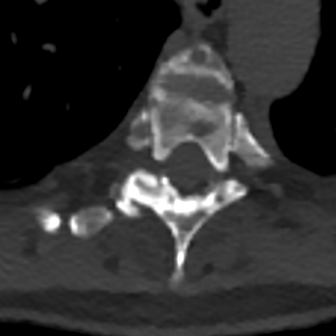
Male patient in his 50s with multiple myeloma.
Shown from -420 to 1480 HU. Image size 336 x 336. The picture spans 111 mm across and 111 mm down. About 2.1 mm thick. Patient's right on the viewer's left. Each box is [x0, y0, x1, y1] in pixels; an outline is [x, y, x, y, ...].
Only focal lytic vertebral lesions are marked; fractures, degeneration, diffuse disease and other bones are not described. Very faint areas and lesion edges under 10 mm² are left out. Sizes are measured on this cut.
Transverse CT image centered on the spine, monoenergetic 40 keV image; low-dose, no contrast.
The slice lies in the thoracic spine.
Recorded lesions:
- 5 x 4 mm osteolytic lesion, at [193, 50, 206, 64].
- 9 x 5 mm osteolytic lesion, at [190, 121, 215, 135].